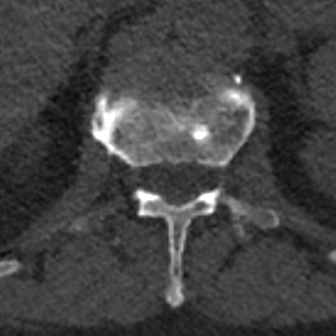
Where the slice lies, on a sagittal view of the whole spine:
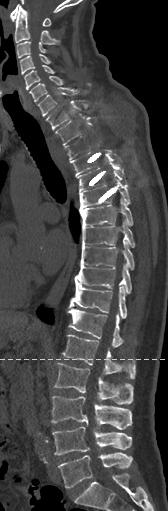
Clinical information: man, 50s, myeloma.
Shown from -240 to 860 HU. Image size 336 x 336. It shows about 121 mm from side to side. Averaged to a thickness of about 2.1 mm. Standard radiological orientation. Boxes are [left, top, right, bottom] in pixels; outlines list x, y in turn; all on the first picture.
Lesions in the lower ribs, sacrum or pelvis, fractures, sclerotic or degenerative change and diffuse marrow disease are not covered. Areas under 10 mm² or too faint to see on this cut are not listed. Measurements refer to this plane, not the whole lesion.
First image: spine CT, axial close-up, standard (polyenergetic) image; low-dose technique without contrast.
The slice passes through L1.
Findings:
No focal lytic lesion is marked on this image.